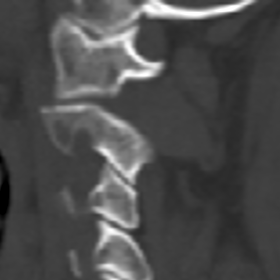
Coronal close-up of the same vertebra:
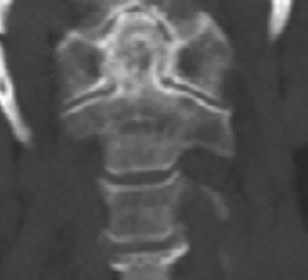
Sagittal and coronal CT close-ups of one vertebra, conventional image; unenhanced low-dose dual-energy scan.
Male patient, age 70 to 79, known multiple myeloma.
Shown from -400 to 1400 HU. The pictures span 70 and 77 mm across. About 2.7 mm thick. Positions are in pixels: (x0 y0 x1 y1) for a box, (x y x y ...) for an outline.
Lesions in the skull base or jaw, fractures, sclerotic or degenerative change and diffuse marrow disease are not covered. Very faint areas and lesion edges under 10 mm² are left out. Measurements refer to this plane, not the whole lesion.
Cervical spine.
The pictures are centered on C2. Also in view: C1, C3 and C4.
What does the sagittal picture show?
- 6 mm osteolytic lesion, at (54 120 69 144).
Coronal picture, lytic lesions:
10 mm osteolytic lesion, at (184 120 221 143).
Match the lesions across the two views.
The lesion at (54 120 69 144) (sagittal) is the one at (184 120 221 143) (coronal): 4 mm front to back, 9 mm side to side, 6 mm tall.